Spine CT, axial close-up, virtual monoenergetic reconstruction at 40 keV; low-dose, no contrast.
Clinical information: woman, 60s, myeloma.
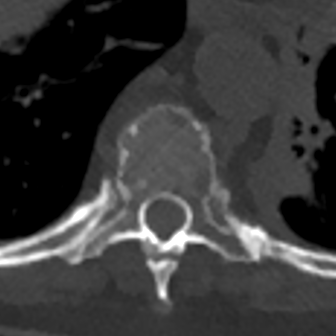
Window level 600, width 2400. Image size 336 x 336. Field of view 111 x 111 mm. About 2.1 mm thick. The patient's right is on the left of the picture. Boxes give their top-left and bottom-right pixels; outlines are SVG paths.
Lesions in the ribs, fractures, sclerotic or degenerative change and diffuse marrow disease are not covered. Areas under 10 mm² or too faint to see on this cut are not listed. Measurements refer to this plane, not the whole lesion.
Thoracic spine.
Vertebra: x1=71 y1=104 x2=250 y2=263.
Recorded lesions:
5 x 3 mm osteolytic lesion, at x1=172 y1=114 x2=186 y2=126. 15 x 7 mm osteolytic lesion, outline M205 169L209 170V181L206 184V192L200 200V210L194 211L184 196L196 197L198 195L196 178Z.
Summary: two osteolytic lesions. Largest: 15 x 7 mm.